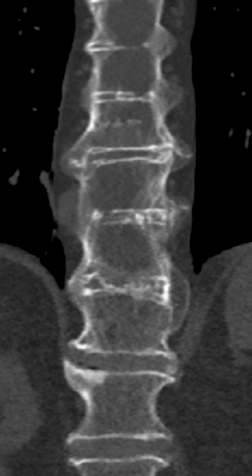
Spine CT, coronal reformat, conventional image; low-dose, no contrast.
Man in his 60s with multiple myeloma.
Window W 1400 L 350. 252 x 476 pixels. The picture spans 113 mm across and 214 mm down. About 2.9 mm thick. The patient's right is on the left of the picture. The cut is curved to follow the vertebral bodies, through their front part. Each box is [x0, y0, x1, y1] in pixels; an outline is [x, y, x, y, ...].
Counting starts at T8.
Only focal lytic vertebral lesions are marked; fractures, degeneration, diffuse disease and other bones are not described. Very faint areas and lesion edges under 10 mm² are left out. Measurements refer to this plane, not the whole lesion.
Levels shown: T8 to L3.
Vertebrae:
T8: [84, 0, 173, 45]
T9: [86, 45, 171, 99]
T10: [72, 98, 180, 156]
T11: [69, 157, 176, 219]
T12: [69, 214, 176, 296]
L1: [68, 285, 184, 359]
L2: [64, 362, 174, 442]
L3: [69, 455, 167, 475]
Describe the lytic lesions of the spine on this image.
Focal lytic lesion, partly visible, outline [122, 0, 146, 0, 152, 6, 154, 22, 148, 31, 148, 37, 141, 38, 139, 44, 136, 38, 119, 38, 103, 21, 108, 7]; about 20 HU inside. 2.5 x 2.2 cm focal lytic lesion, outline [140, 47, 146, 49, 150, 55, 152, 64, 150, 88, 139, 95, 124, 90, 119, 85, 107, 87, 103, 80, 103, 66, 106, 59, 115, 51, 137, 50]; about 30 HU inside. Focal lytic lesion, 2.2 x 1.4 cm, outline [134, 102, 147, 103, 154, 116, 152, 119, 154, 121, 154, 129, 151, 128, 147, 134, 143, 134, 140, 129, 136, 127, 142, 122, 140, 118, 129, 118, 125, 122, 117, 116, 108, 117, 108, 112, 119, 111, 123, 105]; about 30 HU inside. 2.8 x 2.1 cm focal lytic lesion, outline [116, 163, 128, 163, 132, 176, 136, 174, 136, 165, 137, 170, 145, 174, 143, 180, 146, 186, 135, 194, 127, 208, 101, 210, 92, 204, 90, 198, 97, 182, 95, 172, 104, 165]; about 20 HU inside. 2.9 x 2.0 cm focal lytic lesion, outline [102, 225, 132, 225, 139, 233, 146, 235, 152, 245, 152, 254, 148, 256, 150, 264, 144, 269, 131, 271, 105, 262, 103, 255, 99, 254, 96, 251, 98, 248, 94, 246, 96, 228]; about 30 HU inside. 2.8 x 1.9 cm focal lytic lesion, seen as 2 separate areas, of which the first was measured, outline [117, 295, 124, 295, 133, 303, 130, 349, 125, 348, 123, 342, 122, 347, 113, 349, 112, 343, 105, 336, 103, 320, 92, 317, 96, 305, 95, 298] and [138, 302, 154, 318]; about 60 HU inside.
Summary: six focal lytic lesions.